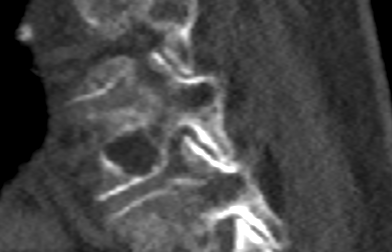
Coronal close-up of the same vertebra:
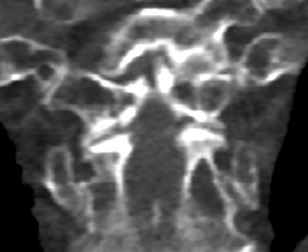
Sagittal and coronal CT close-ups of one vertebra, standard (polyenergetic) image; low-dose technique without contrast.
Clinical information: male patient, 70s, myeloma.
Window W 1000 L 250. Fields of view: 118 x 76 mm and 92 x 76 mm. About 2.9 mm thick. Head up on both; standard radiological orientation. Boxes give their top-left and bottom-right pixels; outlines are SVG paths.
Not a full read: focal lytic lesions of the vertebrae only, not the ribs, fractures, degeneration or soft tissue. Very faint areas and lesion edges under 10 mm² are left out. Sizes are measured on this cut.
The pictures show the thoracic spine.
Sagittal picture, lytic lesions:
Osteolytic lesion, 13 x 9 mm, outline M140 139L151 142L157 150V159L145 173L128 176L123 171L120 161L135 151Z.
Osteolytic lesion, 8 x 5 mm, outline M198 87H206L209 90V97L201 104L187 105L184 100L185 93Z.
Osteolytic lesion, 13 x 6 mm, outline M205 185H219L229 194L207 203L202 210L193 212L191 208L194 204L203 201L198 190Z.
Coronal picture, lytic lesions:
Osteolytic lesion, 7 x 5 mm, outline M88 83L96 85L105 93L102 101L91 103L84 97V87Z.
Osteolytic lesion, 9 x 6 mm, outline M103 182L108 183L111 189L110 198L105 208L97 211L93 207L96 199L93 189Z.
Osteolytic lesion, 16 x 8 mm, outline M201 164L209 171L210 181L222 201V211L216 215L207 213L191 192L194 172Z.
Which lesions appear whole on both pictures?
The lesion at x1=184 y1=87 x2=209 y2=106 (sagittal) is the one at x1=83 y1=83 x2=105 y2=103 (coronal): 8 mm front to back, 7 mm side to side, 6 mm tall.
The lesion at x1=191 y1=185 x2=229 y2=212 (sagittal) is the one at x1=93 y1=182 x2=111 y2=211 (coronal): 12 mm front to back, 6 mm side to side, 9 mm tall.